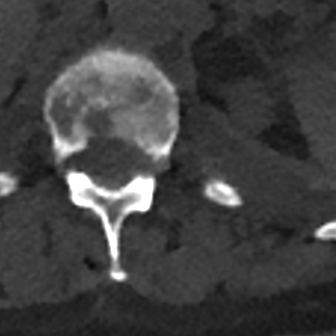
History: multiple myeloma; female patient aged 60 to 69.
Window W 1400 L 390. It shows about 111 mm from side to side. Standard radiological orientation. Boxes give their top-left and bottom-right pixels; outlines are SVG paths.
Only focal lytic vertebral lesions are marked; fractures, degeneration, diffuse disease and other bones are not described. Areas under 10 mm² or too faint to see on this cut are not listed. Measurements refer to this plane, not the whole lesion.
Axial CT of the spine, zoomed in, virtual monoenergetic reconstruction at 40 keV; low-dose, no contrast.
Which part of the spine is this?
The slice lies in the thoracic spine.
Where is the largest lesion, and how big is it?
Lytic lesion, 12 x 9 mm, at x1=49 y1=97 x2=76 y2=133.
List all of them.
- Lytic lesion, 12 x 9 mm, at x1=49 y1=97 x2=76 y2=133.
- Lytic lesion, 9 x 8 mm, at x1=84 y1=110 x2=110 y2=133.
- Lytic lesion, 6 x 4 mm, at x1=138 y1=82 x2=150 y2=100.